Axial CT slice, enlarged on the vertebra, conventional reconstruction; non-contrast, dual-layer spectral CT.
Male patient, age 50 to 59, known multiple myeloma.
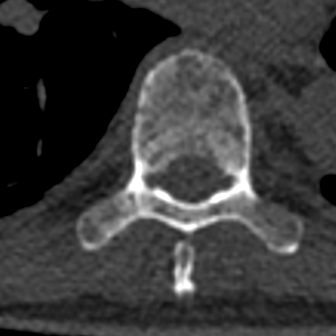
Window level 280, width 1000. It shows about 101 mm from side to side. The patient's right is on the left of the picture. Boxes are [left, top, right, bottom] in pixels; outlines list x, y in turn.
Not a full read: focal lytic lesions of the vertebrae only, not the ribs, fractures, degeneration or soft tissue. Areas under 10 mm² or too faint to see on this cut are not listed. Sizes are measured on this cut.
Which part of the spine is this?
Region: thoracic spine.
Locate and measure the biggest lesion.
Focal lytic lesion, 0.9 x 0.7 cm, outline [219, 81, 225, 84, 224, 90, 232, 90, 235, 97, 231, 102, 225, 96, 219, 106, 212, 107, 209, 103, 218, 93].
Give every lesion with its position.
- Focal lytic lesion, 0.5 x 0.3 cm, at [149, 151, 162, 162].
- Focal lytic lesion, 0.9 x 0.7 cm, outline [219, 81, 225, 84, 224, 90, 232, 90, 235, 97, 231, 102, 225, 96, 219, 106, 212, 107, 209, 103, 218, 93].
- Focal lytic lesion, 0.5 x 0.4 cm, at [228, 126, 242, 139].